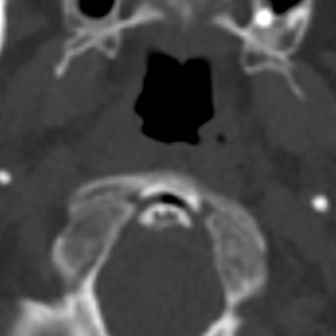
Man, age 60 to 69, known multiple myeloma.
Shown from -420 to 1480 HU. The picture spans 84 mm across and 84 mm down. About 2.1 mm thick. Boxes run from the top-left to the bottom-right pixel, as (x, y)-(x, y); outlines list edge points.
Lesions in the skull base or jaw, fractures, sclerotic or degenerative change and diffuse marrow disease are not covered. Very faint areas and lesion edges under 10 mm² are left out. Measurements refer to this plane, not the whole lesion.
Spine CT, axial close-up, conventional image; non-contrast, dual-layer spectral CT.
The slice cuts parts of C1 and C2.
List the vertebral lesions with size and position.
No lytic lesion was outlined on this cut.